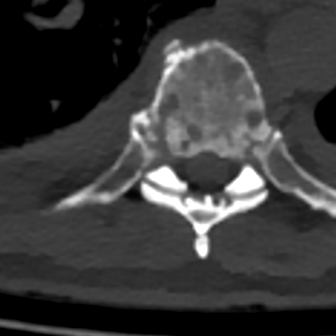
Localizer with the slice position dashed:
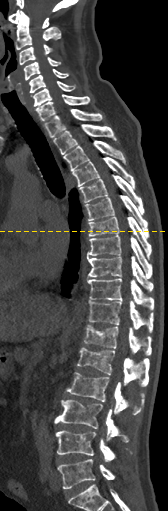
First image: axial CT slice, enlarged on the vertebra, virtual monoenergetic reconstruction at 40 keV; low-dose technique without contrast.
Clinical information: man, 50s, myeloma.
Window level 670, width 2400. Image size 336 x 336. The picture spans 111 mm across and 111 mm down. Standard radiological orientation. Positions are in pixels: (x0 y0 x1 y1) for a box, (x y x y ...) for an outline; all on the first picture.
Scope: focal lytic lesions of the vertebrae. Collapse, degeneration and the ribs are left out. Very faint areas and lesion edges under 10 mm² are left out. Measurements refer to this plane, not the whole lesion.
Levels in the slice: T7 and T8.
Vertebra: (141 43 267 234).
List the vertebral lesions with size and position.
| Label | Size on this cut | Position |
|---|---|---|
| osteolytic lesion | 20 by 6 mm | outline (170 95 177 98 178 105 163 119 163 138 169 151 166 154 156 147 158 142 156 127 161 122 159 106 165 103) |
| osteolytic lesion | 5 by 3 mm | (187 126 201 139) |
| osteolytic lesion | 7 by 5 mm | (225 63 241 82) |
| osteolytic lesion | 6 by 4 mm | (248 112 261 127) |